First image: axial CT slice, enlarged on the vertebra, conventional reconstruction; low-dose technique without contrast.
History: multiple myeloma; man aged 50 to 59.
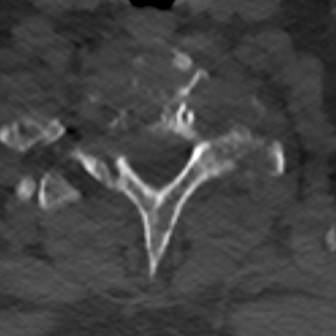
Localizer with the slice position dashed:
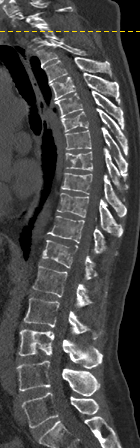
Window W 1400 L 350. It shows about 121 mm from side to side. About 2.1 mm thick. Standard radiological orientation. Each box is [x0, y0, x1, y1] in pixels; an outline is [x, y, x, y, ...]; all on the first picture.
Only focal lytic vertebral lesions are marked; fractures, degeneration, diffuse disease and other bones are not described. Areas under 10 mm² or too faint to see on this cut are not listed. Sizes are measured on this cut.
The slice cuts parts of C6, C7, T1 and T2.
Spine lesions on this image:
57 mm lytic lesion, outline [129, 40, 162, 40, 178, 70, 197, 69, 144, 125, 151, 135, 173, 135, 191, 145, 149, 162, 131, 161, 102, 138, 99, 153, 78, 144, 62, 148, 66, 129, 58, 106, 63, 93].